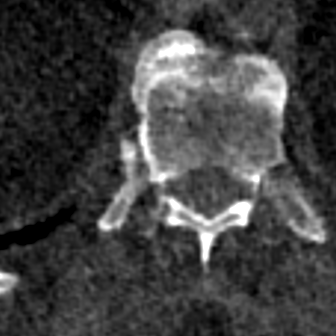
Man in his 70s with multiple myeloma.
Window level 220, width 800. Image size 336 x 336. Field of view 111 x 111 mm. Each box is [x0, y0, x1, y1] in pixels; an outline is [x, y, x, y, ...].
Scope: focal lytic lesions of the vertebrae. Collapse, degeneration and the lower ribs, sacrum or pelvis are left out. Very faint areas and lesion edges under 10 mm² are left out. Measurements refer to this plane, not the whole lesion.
Axial CT of the spine, zoomed in, conventional image; non-contrast, dual-layer spectral CT.
The slice lies in the thoracic and lumbar spine.
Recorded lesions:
- 11 by 8 mm focal osteolytic lesion, at [189, 107, 217, 136]; attenuation near 20 HU.